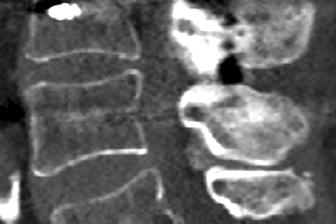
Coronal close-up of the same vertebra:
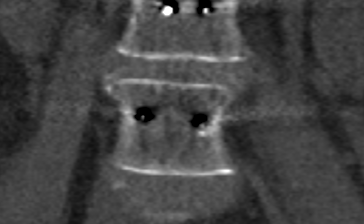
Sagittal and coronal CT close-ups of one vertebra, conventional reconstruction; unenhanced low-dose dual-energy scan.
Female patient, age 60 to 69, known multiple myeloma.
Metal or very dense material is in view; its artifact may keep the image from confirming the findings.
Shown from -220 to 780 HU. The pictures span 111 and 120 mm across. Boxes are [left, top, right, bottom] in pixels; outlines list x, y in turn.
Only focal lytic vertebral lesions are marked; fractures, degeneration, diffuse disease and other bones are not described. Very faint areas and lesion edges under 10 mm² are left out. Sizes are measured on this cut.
Lumbar spine.
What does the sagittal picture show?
6 mm lytic lesion, at [44, 125, 61, 141].
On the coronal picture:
6 mm lytic lesion, at [164, 124, 180, 140].
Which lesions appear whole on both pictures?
The lesion at [44, 125, 61, 141] (sagittal) is the one at [164, 124, 180, 140] (coronal): 6 mm front to back, 5 mm side to side, 5 mm tall.